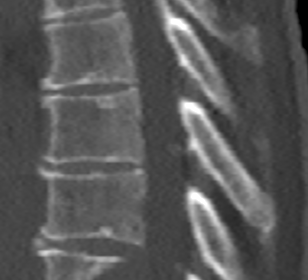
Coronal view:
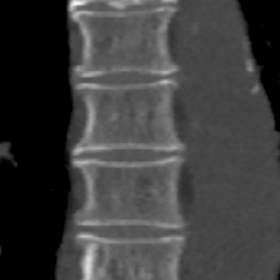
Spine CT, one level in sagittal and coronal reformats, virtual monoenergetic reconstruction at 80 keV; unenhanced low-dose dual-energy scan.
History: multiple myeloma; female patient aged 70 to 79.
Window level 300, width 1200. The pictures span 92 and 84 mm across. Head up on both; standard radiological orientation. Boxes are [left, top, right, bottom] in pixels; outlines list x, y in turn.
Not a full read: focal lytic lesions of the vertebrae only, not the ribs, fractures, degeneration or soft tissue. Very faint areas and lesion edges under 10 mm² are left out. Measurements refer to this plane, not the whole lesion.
Thoracic spine.
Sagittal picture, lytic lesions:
Partly shown focal osteolytic lesion, at [94, 254, 164, 279].
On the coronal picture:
Focal osteolytic lesion, 0.6 x 0.4 cm, at [96, 35, 111, 52]. Focal osteolytic lesion, 1.0 x 0.4 cm, at [135, 176, 149, 210].